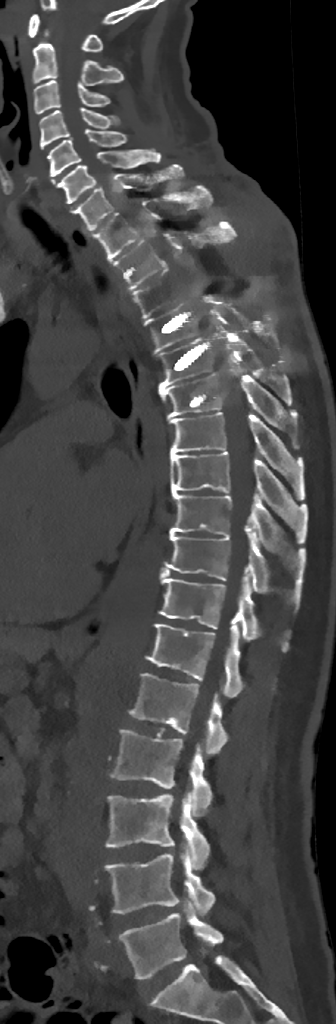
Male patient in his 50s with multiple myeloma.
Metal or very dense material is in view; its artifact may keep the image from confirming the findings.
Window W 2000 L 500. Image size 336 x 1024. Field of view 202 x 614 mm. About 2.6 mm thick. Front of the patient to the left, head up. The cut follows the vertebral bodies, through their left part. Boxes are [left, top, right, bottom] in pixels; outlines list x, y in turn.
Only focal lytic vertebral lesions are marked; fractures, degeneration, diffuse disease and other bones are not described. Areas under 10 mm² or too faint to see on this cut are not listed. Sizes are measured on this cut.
Sagittal reconstruction of a spine CT, virtual monoenergetic reconstruction at 40 keV; low-dose, no contrast.
The image shows C1 to L5.
Findings:
4 x 4 mm focal osteolytic lesion, at [185, 478, 191, 484]. Focal osteolytic lesion, 7 x 5 mm, at [194, 604, 202, 614].
Total: two focal osteolytic lesions. The largest measures 7 x 5 mm.